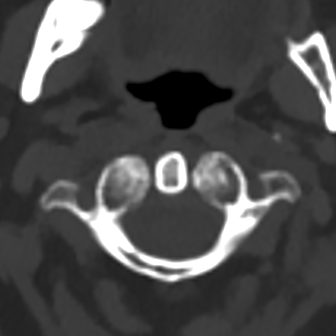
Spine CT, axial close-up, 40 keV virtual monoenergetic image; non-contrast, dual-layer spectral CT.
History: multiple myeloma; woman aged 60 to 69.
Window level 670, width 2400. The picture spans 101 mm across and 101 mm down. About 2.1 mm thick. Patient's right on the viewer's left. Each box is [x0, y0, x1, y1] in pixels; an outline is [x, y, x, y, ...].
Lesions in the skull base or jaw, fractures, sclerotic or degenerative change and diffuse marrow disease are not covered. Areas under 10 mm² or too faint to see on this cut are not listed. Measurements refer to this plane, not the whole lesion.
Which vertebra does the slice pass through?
Levels in the slice: C1 and C2.
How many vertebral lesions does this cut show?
No lytic lesion was outlined on this cut.